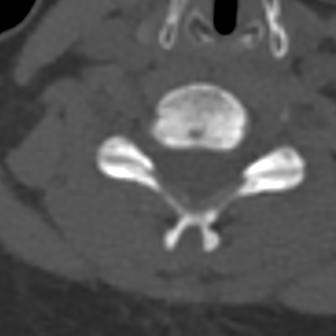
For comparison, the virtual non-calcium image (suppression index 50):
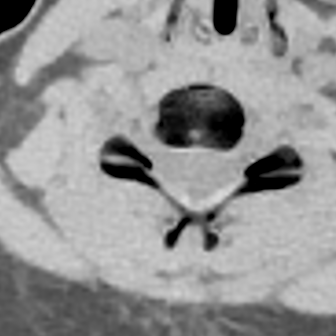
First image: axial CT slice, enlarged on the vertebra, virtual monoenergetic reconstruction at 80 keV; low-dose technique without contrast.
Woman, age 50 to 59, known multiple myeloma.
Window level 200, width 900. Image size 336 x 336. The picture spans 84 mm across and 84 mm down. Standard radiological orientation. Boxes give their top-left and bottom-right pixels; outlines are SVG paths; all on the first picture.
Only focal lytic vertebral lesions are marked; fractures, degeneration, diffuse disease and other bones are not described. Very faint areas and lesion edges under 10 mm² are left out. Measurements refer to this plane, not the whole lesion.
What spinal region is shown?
Region: cervical spine.
Levels in the slice: C5 and C6.
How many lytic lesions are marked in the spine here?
No lytic lesion is recorded on this cut.